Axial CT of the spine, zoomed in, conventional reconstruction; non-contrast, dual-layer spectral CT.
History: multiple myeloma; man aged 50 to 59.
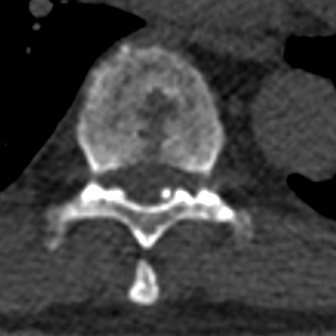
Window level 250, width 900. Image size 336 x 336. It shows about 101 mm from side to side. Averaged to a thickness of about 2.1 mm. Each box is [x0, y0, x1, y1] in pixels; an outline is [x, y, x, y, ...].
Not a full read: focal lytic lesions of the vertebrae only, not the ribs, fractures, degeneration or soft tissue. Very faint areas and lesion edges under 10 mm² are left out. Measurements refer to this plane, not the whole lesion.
Thoracic spine.
Spine lesions on this image:
- Osteolytic lesion, 2.2 x 1.2 cm, outline [153, 90, 159, 90, 175, 100, 178, 116, 163, 122, 166, 137, 160, 144, 157, 161, 150, 163, 146, 161, 146, 141, 137, 134, 138, 130, 145, 128, 146, 123, 136, 112, 145, 101, 146, 94]; mean about 40 HU.